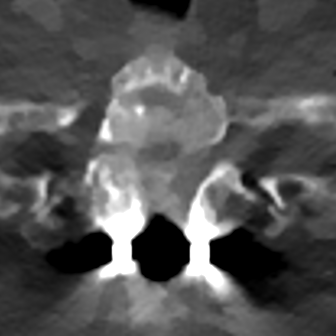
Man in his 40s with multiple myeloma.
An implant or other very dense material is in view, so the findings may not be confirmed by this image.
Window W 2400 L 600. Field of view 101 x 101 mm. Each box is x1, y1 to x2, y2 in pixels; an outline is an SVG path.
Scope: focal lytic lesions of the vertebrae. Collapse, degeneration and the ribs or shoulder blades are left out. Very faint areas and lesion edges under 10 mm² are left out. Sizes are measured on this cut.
Axial CT slice, enlarged on the vertebra, monoenergetic 40 keV image; low-dose technique without contrast.
Region: cervical and thoracic spine.
Recorded lesions:
No lytic lesion was outlined on this cut.